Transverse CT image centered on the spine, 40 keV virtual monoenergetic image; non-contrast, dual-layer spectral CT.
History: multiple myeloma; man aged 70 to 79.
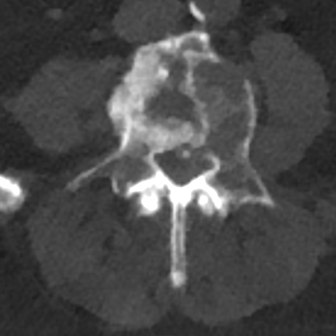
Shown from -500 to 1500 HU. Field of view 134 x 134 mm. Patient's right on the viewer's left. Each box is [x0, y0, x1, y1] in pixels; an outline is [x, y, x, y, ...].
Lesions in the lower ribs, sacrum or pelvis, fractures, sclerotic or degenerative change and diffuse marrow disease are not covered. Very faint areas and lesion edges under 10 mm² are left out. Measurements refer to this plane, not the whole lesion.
Lumbar spine.
Vertebra: [68, 31, 272, 284].
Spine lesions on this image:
13 x 7 mm focal osteolytic lesion, outline [163, 55, 171, 55, 184, 63, 182, 78, 177, 85, 173, 82, 168, 69, 168, 63]. Focal osteolytic lesion, 28 x 15 mm, seen as 2 separate areas, of which the first was measured, outline [241, 111, 246, 114, 243, 120, 246, 132, 243, 139, 236, 144, 233, 154, 228, 159, 221, 159, 212, 149, 192, 152, 183, 146, 184, 143, 188, 143, 191, 148, 202, 146, 210, 132, 215, 131, 223, 119] and [194, 63, 243, 102].
Summary: two focal osteolytic lesions. Largest: 28 x 15 mm.